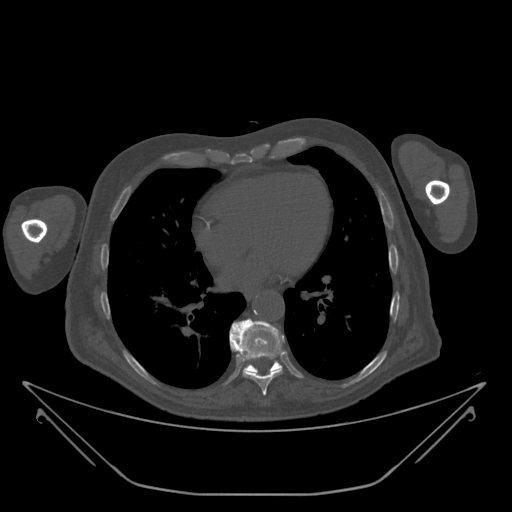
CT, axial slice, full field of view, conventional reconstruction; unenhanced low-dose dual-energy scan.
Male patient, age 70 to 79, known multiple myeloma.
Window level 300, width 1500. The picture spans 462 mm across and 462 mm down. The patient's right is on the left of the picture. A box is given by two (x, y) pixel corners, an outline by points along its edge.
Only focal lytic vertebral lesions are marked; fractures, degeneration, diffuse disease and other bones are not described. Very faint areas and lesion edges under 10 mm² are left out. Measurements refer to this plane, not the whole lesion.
The slice lies in the thoracic spine.
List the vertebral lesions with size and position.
No lytic lesion was outlined on this cut.